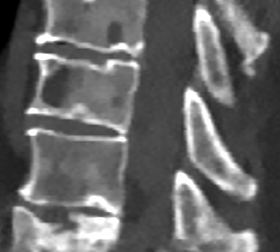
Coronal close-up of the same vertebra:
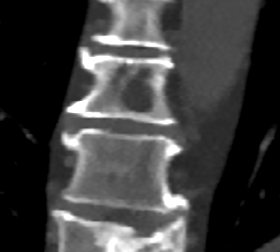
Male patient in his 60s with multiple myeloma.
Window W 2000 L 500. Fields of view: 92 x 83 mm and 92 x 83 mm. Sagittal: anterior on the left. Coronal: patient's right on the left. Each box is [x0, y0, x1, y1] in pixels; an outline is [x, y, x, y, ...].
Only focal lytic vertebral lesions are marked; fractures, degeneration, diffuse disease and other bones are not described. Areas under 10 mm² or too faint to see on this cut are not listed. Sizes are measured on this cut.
Spine CT, one level in sagittal and coronal reformats, 40 keV virtual monoenergetic image; non-contrast, dual-layer spectral CT.
The pictures show the thoracic spine.
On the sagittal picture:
[{"label": "focal lytic lesion", "size": "8 x 5 mm", "location": "[107, 21, 121, 42]"},
{"label": "focal lytic lesion", "size": "14 x 9 mm", "location": "outline [61, 66, 70, 70, 68, 75, 70, 81, 67, 84, 68, 96, 61, 104, 51, 105, 42, 100, 42, 86]"}]
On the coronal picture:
[{"label": "focal lytic lesion", "size": "18 x 14 mm", "location": "outline [124, 64, 132, 66, 126, 69, 120, 80, 124, 89, 140, 67, 149, 68, 150, 75, 145, 80, 152, 91, 152, 105, 148, 111, 127, 109, 125, 104, 112, 97, 112, 87, 109, 83, 116, 69]"}]
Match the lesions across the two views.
The lesion at [42, 66, 70, 105] (sagittal) is the one at [109, 64, 152, 111] (coronal): 9 mm front to back, 14 mm side to side, 16 mm tall.